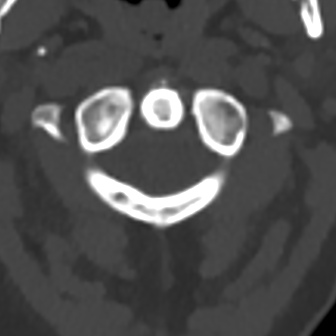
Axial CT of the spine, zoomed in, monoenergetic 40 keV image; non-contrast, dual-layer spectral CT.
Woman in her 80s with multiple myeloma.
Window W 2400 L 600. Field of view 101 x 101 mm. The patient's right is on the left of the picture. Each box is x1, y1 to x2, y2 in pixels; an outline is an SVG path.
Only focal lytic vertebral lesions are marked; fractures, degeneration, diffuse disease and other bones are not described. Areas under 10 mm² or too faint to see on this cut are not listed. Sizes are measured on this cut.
Levels in the slice: C1 and C2.
C1 lies at x1=32 y1=87 x2=291 y2=225.
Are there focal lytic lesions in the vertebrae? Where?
No lytic lesion was outlined on this cut.